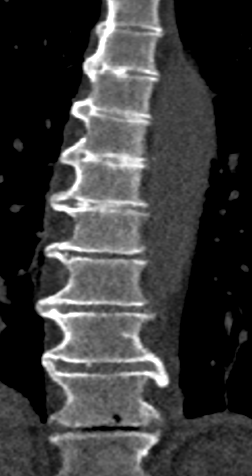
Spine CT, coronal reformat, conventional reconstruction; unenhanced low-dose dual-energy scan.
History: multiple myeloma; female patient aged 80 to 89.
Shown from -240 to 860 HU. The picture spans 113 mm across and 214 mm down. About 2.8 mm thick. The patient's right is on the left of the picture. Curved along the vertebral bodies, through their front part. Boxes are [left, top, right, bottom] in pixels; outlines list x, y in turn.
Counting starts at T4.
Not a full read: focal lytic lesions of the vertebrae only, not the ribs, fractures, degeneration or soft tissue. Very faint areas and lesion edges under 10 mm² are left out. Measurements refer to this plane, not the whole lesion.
Levels shown: T4 to L1.
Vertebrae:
T4: [99, 0, 161, 31]
T5: [86, 29, 159, 73]
T6: [71, 65, 157, 117]
T7: [61, 112, 149, 162]
T8: [55, 159, 146, 205]
T9: [48, 204, 145, 253]
T10: [36, 252, 146, 308]
T11: [40, 309, 167, 381]
T12: [47, 365, 165, 425]
L1: [51, 431, 159, 475]
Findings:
No lytic lesion was outlined on this cut.